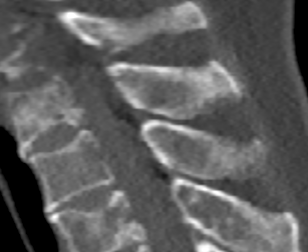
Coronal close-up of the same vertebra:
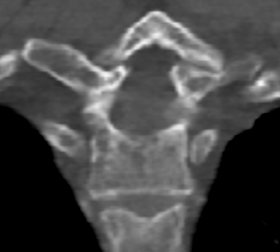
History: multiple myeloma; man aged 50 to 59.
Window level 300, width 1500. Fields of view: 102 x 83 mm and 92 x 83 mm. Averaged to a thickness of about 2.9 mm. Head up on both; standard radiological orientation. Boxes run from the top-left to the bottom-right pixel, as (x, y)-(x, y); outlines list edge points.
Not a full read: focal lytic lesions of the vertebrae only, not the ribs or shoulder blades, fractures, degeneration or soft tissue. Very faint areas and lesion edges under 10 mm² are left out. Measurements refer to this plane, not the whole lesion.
Sagittal and coronal CT close-ups of one vertebra, standard (polyenergetic) image; low-dose technique without contrast.
Region: thoracic spine.
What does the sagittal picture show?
1.1 x 0.6 cm focal lytic lesion, at (78, 143)-(107, 160).
Partly shown focal lytic lesion, at (70, 221)-(99, 251).
0.9 x 0.6 cm focal lytic lesion, at (103, 207)-(121, 233).
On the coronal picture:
0.4 x 0.3 cm focal lytic lesion, at (54, 59)-(65, 70).
0.8 x 0.4 cm focal lytic lesion, at (93, 130)-(106, 152).
1.1 x 0.6 cm focal lytic lesion, at (119, 141)-(145, 165).
0.8 x 0.4 cm focal lytic lesion, in 2 parts (size of the first), (161, 223)-(177, 241) and (122, 244)-(153, 251).
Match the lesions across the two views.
Sagittal (78, 143)-(107, 160) matches coronal (119, 141)-(145, 165); AP 10 mm, transverse 9 mm, craniocaudal 8 mm.